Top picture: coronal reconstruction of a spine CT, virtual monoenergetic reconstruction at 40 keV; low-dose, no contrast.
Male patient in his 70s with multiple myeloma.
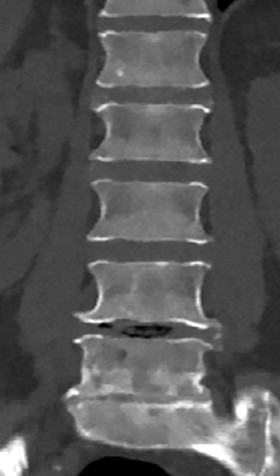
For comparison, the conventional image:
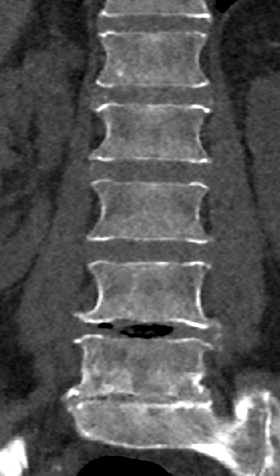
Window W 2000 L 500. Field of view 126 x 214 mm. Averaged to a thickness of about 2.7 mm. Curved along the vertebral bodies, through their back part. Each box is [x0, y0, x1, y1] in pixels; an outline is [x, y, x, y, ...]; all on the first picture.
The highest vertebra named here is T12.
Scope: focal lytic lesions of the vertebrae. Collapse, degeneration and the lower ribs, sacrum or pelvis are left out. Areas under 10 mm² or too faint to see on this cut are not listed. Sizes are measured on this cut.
Vertebrae in view: T12 to L5.
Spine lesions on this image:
6 by 4 mm focal osteolytic lesion, at [117, 349, 126, 359].